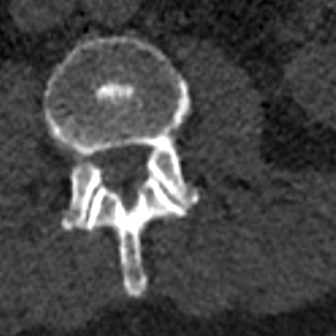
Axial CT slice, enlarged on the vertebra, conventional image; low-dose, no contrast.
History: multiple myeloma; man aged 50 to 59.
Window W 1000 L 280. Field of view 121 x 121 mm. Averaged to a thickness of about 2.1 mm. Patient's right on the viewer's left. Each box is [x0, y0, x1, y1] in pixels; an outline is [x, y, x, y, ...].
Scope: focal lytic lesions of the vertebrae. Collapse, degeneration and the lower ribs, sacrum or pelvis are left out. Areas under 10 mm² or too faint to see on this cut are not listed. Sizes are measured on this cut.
Region: lumbar spine.
Vertebra: [45, 36, 199, 230].
Recorded lesions:
No focal lytic lesion is marked on this image.